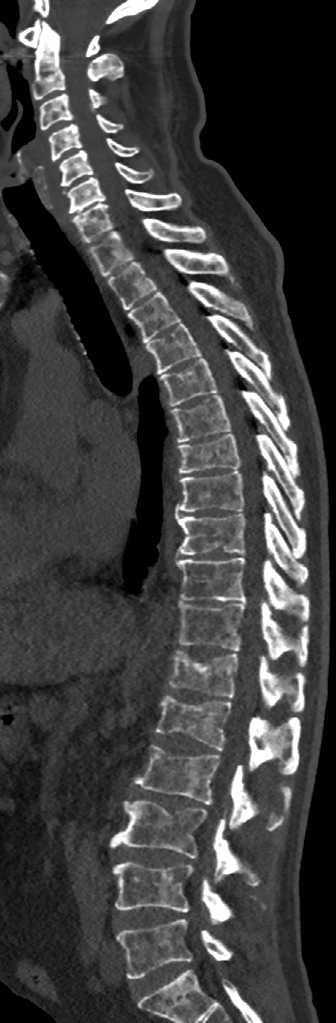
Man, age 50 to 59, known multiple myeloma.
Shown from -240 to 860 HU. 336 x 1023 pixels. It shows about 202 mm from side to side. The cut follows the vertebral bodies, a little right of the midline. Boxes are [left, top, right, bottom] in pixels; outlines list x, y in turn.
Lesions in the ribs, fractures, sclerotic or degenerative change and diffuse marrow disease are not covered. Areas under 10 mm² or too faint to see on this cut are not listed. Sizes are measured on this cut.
Sagittal CT reformat of the spine, standard (polyenergetic) image; unenhanced low-dose dual-energy scan.
The image shows C1 to L5.
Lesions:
- 6 by 4 mm lytic lesion, at [40, 71, 50, 77].
- 6 by 3 mm lytic lesion, at [68, 172, 76, 177].
- 10 by 6 mm lytic lesion, at [84, 226, 99, 235].
- 15 by 8 mm lytic lesion, at [98, 247, 111, 269].
- 18 by 14 mm lytic lesion, at [115, 275, 139, 302].
- 13 by 8 mm lytic lesion, in 2 parts (size of the first), [145, 319, 163, 336] and [144, 307, 154, 313].
- 14 by 7 mm lytic lesion, at [157, 345, 172, 365].
- 6 by 5 mm lytic lesion, in 3 parts (size of the first), [191, 384, 198, 392], [196, 366, 201, 377] and [204, 385, 209, 393].
- 7 by 3 mm lytic lesion, at [185, 426, 190, 436].
- 13 by 9 mm lytic lesion, at [195, 413, 210, 431].
- 6 by 2 mm lytic lesion, at [209, 454, 216, 461].
- 17 by 12 mm lytic lesion, in 2 parts (size of the first), outline [222, 482, 232, 488, 232, 491, 235, 496, 234, 499, 232, 499, 232, 497, 228, 493, 226, 493, 223, 496, 221, 503, 209, 503, 214, 499, 211, 492, 212, 490, 216, 488, 219, 483] and [187, 483, 206, 503].
- 19 by 9 mm lytic lesion, in 2 parts (size of the first), [206, 528, 235, 542] and [193, 537, 201, 551].
- 34 by 14 mm lytic lesion, in 2 parts (size of the first), outline [228, 565, 238, 565, 241, 568, 241, 569, 239, 571, 234, 571, 231, 574, 231, 575, 232, 576, 234, 576, 233, 576, 230, 578, 230, 581, 228, 584, 228, 587, 227, 587, 222, 592, 222, 593, 219, 594, 216, 591, 215, 591, 215, 586, 217, 584, 216, 583, 215, 583, 214, 582, 212, 582, 211, 581, 208, 581, 206, 583, 206, 584, 203, 587, 203, 588, 207, 592, 209, 592, 211, 594, 211, 596, 200, 596, 199, 595, 193, 595, 192, 594, 192, 593, 190, 590, 190, 587, 193, 584, 193, 583, 197, 583, 198, 584, 200, 582, 203, 582, 204, 581, 209, 581, 210, 580, 210, 579, 219, 579, 221, 577, 221, 575, 220, 574, 221, 573, 222, 573, 223, 572, 225, 572, 226, 571, 226, 569, 225, 568, 225, 566, 227, 566] and [187, 564, 214, 576].
- 30 by 19 mm lytic lesion, outline [188, 610, 217, 613, 222, 619, 224, 630, 228, 634, 228, 637, 222, 638, 220, 633, 215, 632, 214, 635, 209, 638, 209, 633, 203, 631, 205, 628, 202, 627, 197, 631, 199, 634, 193, 641, 191, 641, 188, 638, 188, 629, 190, 627, 187, 619].
- 17 by 8 mm lytic lesion, at [164, 705, 178, 732].
- 6 by 5 mm lytic lesion, at [283, 749, 290, 757].
- 15 by 9 mm lytic lesion, at [163, 760, 184, 776].
- 7 by 5 mm lytic lesion, in 2 parts (size of the first), [195, 787, 205, 794] and [202, 762, 209, 769].
- 45 by 22 mm lytic lesion, outline [149, 808, 152, 808, 152, 811, 157, 813, 157, 820, 154, 822, 144, 822, 142, 825, 151, 825, 159, 830, 172, 827, 175, 823, 177, 823, 177, 826, 180, 829, 182, 829, 186, 821, 194, 821, 193, 814, 200, 811, 200, 815, 197, 817, 198, 821, 191, 824, 186, 831, 169, 832, 166, 839, 172, 841, 165, 841, 162, 837, 163, 836, 157, 830, 150, 833, 149, 844, 133, 842, 135, 834, 134, 830, 141, 825, 140, 821, 150, 814].
- 25 by 20 mm lytic lesion, in 3 parts (size of the first), outline [126, 871, 133, 874, 129, 878, 129, 880, 135, 885, 149, 885, 149, 882, 144, 879, 148, 878, 148, 875, 150, 875, 151, 878, 155, 878, 158, 876, 159, 880, 152, 882, 152, 884, 157, 888, 157, 893, 148, 894, 143, 897, 141, 897, 139, 894, 135, 894, 132, 896, 135, 900, 135, 903, 126, 902, 123, 897, 125, 893], [171, 868, 187, 882] and [172, 895, 184, 906].
- 10 by 6 mm lytic lesion, in 2 parts (size of the first), [138, 931, 153, 941] and [131, 949, 140, 955].
- 19 by 10 mm lytic lesion, in 2 parts (size of the first), [168, 925, 186, 954] and [157, 946, 167, 953].